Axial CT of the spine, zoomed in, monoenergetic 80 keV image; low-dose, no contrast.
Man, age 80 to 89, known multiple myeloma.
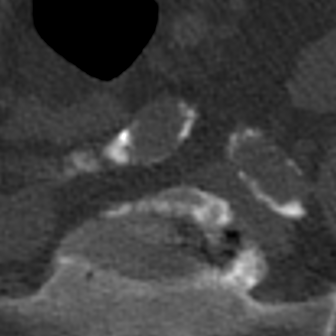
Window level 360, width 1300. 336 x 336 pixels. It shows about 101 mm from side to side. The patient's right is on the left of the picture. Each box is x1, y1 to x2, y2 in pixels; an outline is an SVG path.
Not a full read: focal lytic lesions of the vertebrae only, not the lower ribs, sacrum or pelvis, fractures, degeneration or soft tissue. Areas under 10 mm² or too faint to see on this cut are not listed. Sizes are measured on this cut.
The slice lies in the lumbar spine.
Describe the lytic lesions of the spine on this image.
No lytic lesion was outlined on this cut.